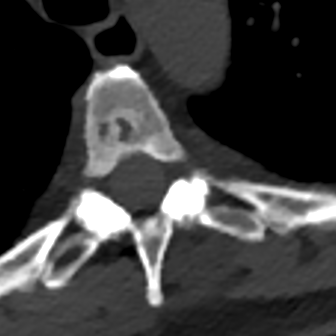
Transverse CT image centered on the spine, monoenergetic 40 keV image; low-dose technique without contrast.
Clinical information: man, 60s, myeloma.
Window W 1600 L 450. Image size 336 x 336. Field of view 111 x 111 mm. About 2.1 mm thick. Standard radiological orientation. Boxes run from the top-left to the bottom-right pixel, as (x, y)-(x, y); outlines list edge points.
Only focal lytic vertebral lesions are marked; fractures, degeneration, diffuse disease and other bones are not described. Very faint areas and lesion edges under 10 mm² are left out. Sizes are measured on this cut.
Thoracic spine.
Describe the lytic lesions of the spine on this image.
[{"label": "osteolytic lesion", "size": "0.8 x 0.5 cm", "location": "(116, 118)-(133, 140)"}]